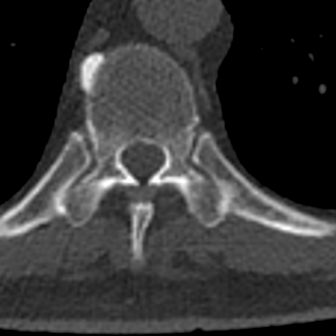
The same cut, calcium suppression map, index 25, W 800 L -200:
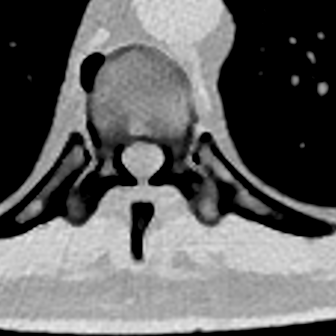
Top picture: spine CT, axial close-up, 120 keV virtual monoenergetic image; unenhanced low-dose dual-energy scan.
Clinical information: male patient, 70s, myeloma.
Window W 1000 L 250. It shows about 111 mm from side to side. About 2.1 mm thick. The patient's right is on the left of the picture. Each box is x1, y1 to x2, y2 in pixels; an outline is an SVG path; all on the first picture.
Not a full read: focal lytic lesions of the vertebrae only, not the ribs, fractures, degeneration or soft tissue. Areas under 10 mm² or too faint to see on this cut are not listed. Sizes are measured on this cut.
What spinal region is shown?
The slice lies in the thoracic spine.
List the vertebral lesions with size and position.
No lytic lesion was outlined on this cut.